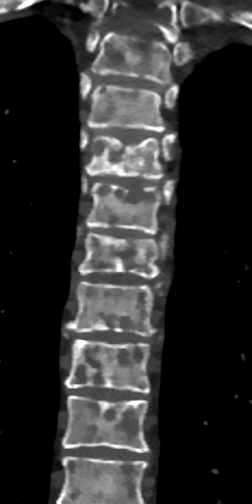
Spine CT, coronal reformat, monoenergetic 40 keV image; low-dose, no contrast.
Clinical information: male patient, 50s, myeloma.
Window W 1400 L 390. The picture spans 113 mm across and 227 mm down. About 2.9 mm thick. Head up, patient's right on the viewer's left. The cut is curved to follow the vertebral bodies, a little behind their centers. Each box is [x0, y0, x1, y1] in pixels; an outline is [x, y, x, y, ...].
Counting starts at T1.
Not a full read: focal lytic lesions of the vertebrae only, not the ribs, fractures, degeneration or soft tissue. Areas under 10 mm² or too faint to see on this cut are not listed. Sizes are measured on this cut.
Vertebrae in view: T1 to T10.
Recorded lesions:
- Osteolytic lesion, partly visible, seen as 3 separate areas, outline [109, 0, 112, 0, 111, 8, 114, 10, 118, 5, 128, 6, 129, 3, 124, 0, 161, 0, 157, 6, 168, 7, 171, 11, 170, 27, 157, 20, 152, 23, 164, 37, 164, 40, 149, 40, 152, 72, 142, 77, 135, 72, 141, 60, 135, 44, 140, 40, 135, 35, 124, 35, 112, 30, 100, 36, 99, 26, 105, 21], outline [83, 15, 92, 15, 95, 19, 86, 31, 74, 31, 76, 37, 83, 39, 81, 42, 70, 42, 60, 30, 60, 26, 51, 22, 51, 19, 58, 17, 66, 18, 74, 22, 88, 18] and [109, 51, 123, 63].
- Osteolytic lesion, 6 x 4 mm, at [99, 86, 110, 98].
- Osteolytic lesion, 11 x 7 mm, seen as 3 separate areas, of which the first was measured, [137, 152, 153, 172], [108, 149, 124, 163] and [93, 139, 109, 154].
- Osteolytic lesion, 18 x 6 mm, seen as 2 separate areas, of which the first was measured, [115, 189, 153, 202] and [98, 184, 109, 194].
- Osteolytic lesion, 9 x 4 mm, at [92, 260, 111, 268].
- Osteolytic lesion, 20 x 10 mm, outline [113, 247, 117, 251, 123, 251, 127, 247, 133, 247, 135, 252, 130, 258, 136, 263, 146, 264, 150, 271, 146, 273, 137, 267, 127, 269, 122, 258, 111, 254].
- Osteolytic lesion, 19 x 7 mm, seen as 3 separate areas, of which the first was measured, [105, 316, 144, 331], [137, 292, 144, 303] and [139, 309, 147, 319].
- Osteolytic lesion, 19 x 8 mm, seen as 2 separate areas, of which the first was measured, outline [86, 345, 88, 345, 90, 349, 99, 346, 99, 349, 95, 353, 95, 359, 101, 365, 103, 383, 94, 383, 93, 381, 93, 377, 98, 370, 85, 358, 83, 348] and [74, 365, 88, 383].
- Osteolytic lesion, 8 x 6 mm, seen as 2 separate areas, of which the first was measured, [117, 350, 130, 366] and [133, 349, 142, 362].
- Osteolytic lesion, 17 x 11 mm, seen as 3 separate areas, of which the first was measured, outline [115, 405, 120, 406, 113, 410, 117, 413, 125, 412, 130, 409, 135, 411, 138, 420, 138, 431, 135, 435, 128, 436, 125, 431, 116, 427, 120, 420, 120, 415, 118, 413, 113, 419, 107, 419, 104, 416, 105, 412], [87, 403, 99, 415] and [86, 425, 96, 442].
- Osteolytic lesion, 5 x 2 mm, at [68, 461, 73, 472].
- Osteolytic lesion, 16 x 6 mm, at [120, 465, 134, 497].